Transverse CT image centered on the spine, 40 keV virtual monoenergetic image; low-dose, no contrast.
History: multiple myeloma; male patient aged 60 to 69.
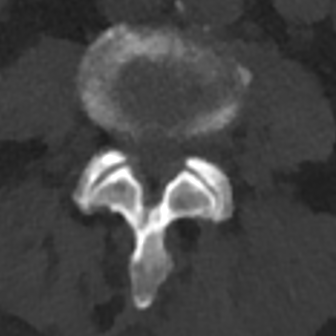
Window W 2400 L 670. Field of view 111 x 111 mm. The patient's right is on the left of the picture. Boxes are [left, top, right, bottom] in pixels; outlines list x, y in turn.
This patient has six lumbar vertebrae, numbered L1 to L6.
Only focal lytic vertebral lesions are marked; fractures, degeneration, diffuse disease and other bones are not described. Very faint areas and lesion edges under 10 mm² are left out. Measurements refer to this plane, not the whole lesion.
Region: lumbar spine.
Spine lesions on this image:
No lytic lesion was outlined on this cut.